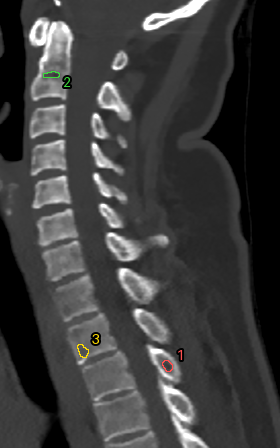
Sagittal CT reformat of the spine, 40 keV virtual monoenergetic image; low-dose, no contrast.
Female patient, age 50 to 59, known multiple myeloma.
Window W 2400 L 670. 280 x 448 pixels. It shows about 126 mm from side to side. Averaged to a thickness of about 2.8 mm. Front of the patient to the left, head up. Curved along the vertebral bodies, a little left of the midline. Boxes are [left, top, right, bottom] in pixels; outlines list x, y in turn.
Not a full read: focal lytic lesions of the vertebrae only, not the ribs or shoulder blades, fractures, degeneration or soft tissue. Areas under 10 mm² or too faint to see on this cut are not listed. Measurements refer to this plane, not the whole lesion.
Levels shown: C1 to T5.
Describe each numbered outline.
1. Lytic lesion, 0.5 x 0.3 cm, at [163, 361, 171, 370].
2. Lytic lesion, 0.7 x 0.2 cm, at [44, 72, 58, 76].
3. Lytic lesion, 0.6 x 0.4 cm, at [78, 345, 87, 356].